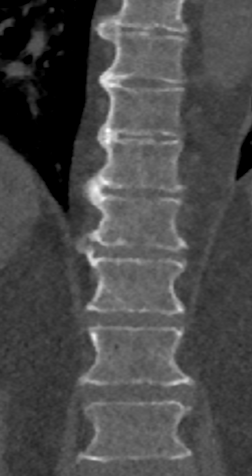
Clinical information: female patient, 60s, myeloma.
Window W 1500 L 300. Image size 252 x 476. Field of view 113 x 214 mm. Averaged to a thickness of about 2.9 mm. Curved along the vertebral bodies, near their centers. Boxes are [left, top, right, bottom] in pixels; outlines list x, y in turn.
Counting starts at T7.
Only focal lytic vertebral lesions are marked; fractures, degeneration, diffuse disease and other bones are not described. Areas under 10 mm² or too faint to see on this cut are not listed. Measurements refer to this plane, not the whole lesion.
Coronal CT reformat of the spine, conventional reconstruction; non-contrast, dual-layer spectral CT.
The image shows T7 to L2.
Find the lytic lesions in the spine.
| Label | Size on this cut | Position |
|---|---|---|
| osteolytic lesion | 0.5 x 0.3 cm | [157, 41, 166, 49] |
| osteolytic lesion | 0.7 x 0.5 cm | [158, 298, 172, 309] |
| osteolytic lesion | 0.8 x 0.6 cm | [131, 338, 145, 351] |